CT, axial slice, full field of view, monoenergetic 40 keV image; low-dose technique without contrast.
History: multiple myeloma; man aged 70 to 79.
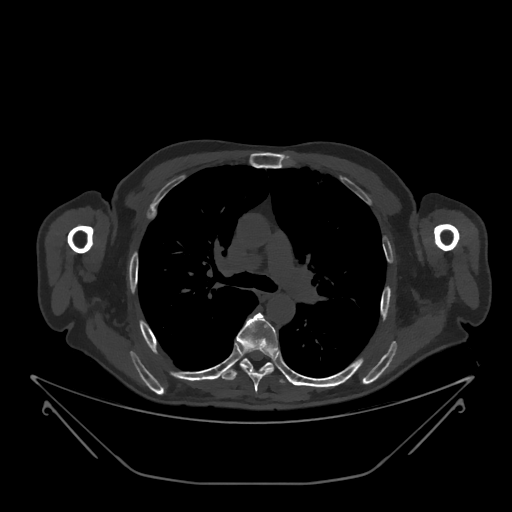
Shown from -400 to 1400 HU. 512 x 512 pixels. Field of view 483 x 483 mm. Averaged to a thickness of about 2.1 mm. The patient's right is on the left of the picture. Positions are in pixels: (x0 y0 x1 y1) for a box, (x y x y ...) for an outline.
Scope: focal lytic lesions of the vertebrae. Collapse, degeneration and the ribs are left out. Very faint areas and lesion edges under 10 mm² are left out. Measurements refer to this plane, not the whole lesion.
The slice lies in the thoracic spine.
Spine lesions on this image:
No lytic lesion is recorded on this cut.